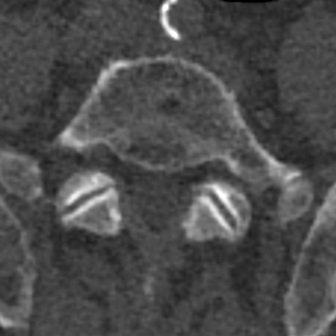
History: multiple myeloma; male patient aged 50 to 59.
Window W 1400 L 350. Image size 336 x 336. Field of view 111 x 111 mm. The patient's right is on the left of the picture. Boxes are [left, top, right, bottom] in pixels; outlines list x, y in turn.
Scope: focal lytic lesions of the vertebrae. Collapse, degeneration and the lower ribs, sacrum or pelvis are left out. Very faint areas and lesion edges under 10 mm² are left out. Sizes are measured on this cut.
Axial CT slice, enlarged on the vertebra, conventional reconstruction; low-dose, no contrast.
Lumbar spine.
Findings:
- Lytic lesion, 19 x 8 mm, at [127, 138, 185, 163].
- Lytic lesion, 8 x 6 mm, seen as 2 separate areas, of which the first was measured, [146, 63, 168, 80] and [130, 70, 141, 85].
- Lytic lesion, 6 x 5 mm, at [161, 99, 179, 113].